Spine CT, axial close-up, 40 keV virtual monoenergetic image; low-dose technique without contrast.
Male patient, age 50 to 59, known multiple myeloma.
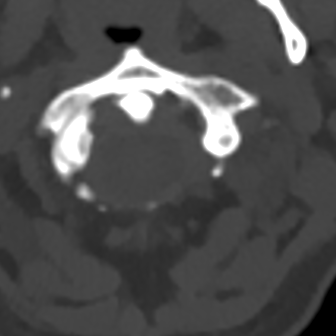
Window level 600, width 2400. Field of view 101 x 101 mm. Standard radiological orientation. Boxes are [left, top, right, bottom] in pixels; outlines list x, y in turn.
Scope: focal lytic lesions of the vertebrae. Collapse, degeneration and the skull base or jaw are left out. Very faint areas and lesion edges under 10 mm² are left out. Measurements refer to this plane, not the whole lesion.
The slice cuts parts of C1 and C2.
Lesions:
No lytic lesion is recorded on this cut.